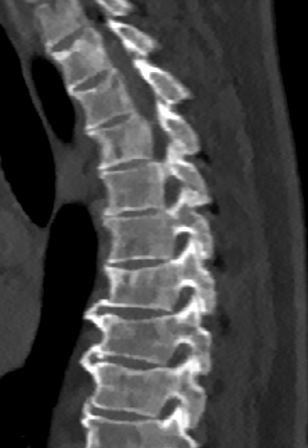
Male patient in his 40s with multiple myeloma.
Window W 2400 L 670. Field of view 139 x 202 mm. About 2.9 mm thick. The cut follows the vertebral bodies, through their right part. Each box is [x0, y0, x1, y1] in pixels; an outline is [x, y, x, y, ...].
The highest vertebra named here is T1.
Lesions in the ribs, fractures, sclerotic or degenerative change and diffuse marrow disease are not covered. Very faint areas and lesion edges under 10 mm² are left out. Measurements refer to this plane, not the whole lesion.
Spine CT, sagittal reformat, 40 keV virtual monoenergetic image; low-dose technique without contrast.
Vertebrae in view: T1 to T10.
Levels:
T1: [34, 0, 131, 46]; T2: [52, 19, 154, 91]; T3: [73, 59, 187, 128]; T4: [88, 103, 198, 168]; T5: [101, 144, 208, 215]; T6: [106, 188, 213, 262]; T7: [95, 238, 215, 313]; T8: [84, 295, 211, 373]; T9: [82, 357, 204, 426]; T10: [82, 407, 196, 447]
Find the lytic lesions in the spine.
| Finding | Size | Location |
|---|---|---|
| focal lytic lesion | 5 x 3 mm | [112, 78, 118, 87] |
| focal lytic lesion | 6 x 3 mm | [114, 147, 122, 158] |
| focal lytic lesion | 11 x 7 mm | [125, 239, 148, 254] |